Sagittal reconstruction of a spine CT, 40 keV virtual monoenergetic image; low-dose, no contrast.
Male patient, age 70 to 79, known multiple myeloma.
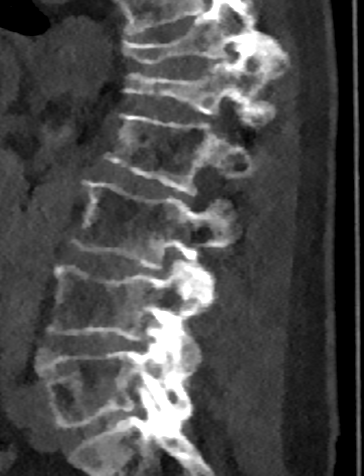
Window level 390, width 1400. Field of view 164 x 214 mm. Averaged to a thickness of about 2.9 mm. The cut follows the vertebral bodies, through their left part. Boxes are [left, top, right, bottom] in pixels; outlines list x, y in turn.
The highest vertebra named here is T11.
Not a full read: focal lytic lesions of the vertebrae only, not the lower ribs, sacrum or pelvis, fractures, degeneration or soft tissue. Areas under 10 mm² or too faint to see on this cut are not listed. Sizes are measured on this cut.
The image shows T11 to L5.
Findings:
- Osteolytic lesion, 13 by 8 mm, at [133, 1, 159, 19].
- Osteolytic lesion, 5 by 3 mm, at [195, 37, 205, 44].
- Osteolytic lesion, 35 by 20 mm, outline [161, 128, 168, 129, 172, 135, 191, 129, 203, 131, 202, 140, 194, 148, 194, 158, 189, 160, 180, 172, 171, 172, 162, 167, 155, 169, 154, 165, 158, 160, 152, 150, 147, 152, 145, 160, 132, 162, 131, 156, 138, 154, 139, 148, 148, 150, 156, 144, 159, 137, 157, 132].
- Osteolytic lesion, 37 by 25 mm, outline [107, 190, 137, 203, 140, 207, 137, 216, 161, 204, 166, 219, 170, 221, 165, 229, 166, 235, 138, 231, 113, 245, 104, 245, 91, 239, 90, 227, 104, 216, 97, 205].
- Osteolytic lesion, 9 by 6 mm, at [191, 228, 209, 242].
- Osteolytic lesion, 19 by 8 mm, outline [57, 384, 67, 384, 72, 396, 72, 407, 79, 413, 80, 417, 70, 413, 65, 414, 61, 411, 65, 408, 58, 405, 56, 402, 56, 393, 53, 388, 53, 386].
- Osteolytic lesion, 11 by 7 mm, at [80, 365, 96, 388].